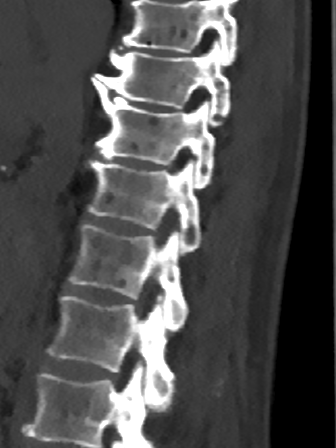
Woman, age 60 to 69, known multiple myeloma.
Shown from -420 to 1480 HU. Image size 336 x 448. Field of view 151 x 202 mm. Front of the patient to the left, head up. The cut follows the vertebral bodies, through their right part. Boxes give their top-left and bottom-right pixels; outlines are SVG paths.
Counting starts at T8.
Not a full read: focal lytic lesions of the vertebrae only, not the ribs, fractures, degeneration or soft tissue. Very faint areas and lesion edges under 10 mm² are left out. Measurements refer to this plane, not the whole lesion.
Sagittal reconstruction of a spine CT, monoenergetic 40 keV image; low-dose, no contrast.
Levels shown: T8 to L2.
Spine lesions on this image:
| Label | Size on this cut | Position |
|---|---|---|
| focal osteolytic lesion | 7 mm | x1=168 y1=26 x2=175 y2=40 |
| focal osteolytic lesion | 5 mm | x1=180 y1=30 x2=187 y2=39 |
| focal osteolytic lesion | 5 mm | x1=106 y1=193 x2=113 y2=203 |
| focal osteolytic lesion | 6 mm | x1=92 y1=260 x2=100 y2=271 |
| focal osteolytic lesion | 6 mm | x1=114 y1=280 x2=125 y2=287 |
| focal osteolytic lesion | 8 mm | x1=118 y1=250 x2=133 y2=263 |